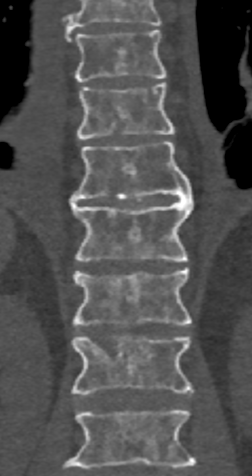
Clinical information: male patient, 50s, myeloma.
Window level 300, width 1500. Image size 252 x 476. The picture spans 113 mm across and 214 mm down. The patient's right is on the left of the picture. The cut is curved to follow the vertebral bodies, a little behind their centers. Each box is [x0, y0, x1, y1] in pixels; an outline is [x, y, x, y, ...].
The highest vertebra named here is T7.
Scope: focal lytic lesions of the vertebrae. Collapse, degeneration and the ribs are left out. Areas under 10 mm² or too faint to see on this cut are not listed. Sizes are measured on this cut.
Coronal CT reformat of the spine, standard (polyenergetic) image; non-contrast, dual-layer spectral CT.
The image shows T7 to L2.
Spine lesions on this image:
Focal osteolytic lesion, 0.8 x 0.3 cm, at [80, 11, 93, 21]. 0.4 x 0.3 cm focal osteolytic lesion, at [147, 14, 155, 21]. 2.4 x 1.7 cm focal osteolytic lesion, seen as 2 separate areas, of which the first was measured, [82, 39, 121, 76] and [133, 35, 152, 55]; about 60 HU inside. 1.3 x 0.7 cm focal osteolytic lesion, seen as 3 separate areas, of which the first was measured, [130, 95, 144, 121], [148, 117, 163, 128] and [88, 117, 98, 129]; about 70 HU inside. Focal osteolytic lesion, 3.1 x 1.9 cm, seen as 3 separate areas, of which the first was measured, outline [162, 146, 167, 147, 164, 166, 174, 180, 171, 187, 151, 189, 126, 187, 120, 191, 114, 191, 115, 175, 112, 170, 119, 169, 127, 175, 125, 176, 131, 183, 138, 183, 141, 179, 135, 164, 137, 159, 140, 155, 146, 154, 148, 148], [93, 151, 114, 169] and [87, 180, 97, 193]; about 60 HU inside. 1.9 x 1.4 cm focal osteolytic lesion, seen as 2 separate areas, of which the first was measured, [92, 211, 131, 242] and outline [157, 211, 175, 211, 176, 218, 165, 230, 164, 234, 154, 241, 152, 239, 146, 239, 141, 233, 143, 231, 154, 230, 157, 224, 168, 224, 167, 222, 161, 222, 158, 219, 165, 218, 166, 215, 157, 213]; about 60 HU inside. 1.8 x 0.9 cm focal osteolytic lesion, outline [90, 284, 107, 287, 106, 298, 99, 299, 91, 307, 91, 314, 93, 317, 92, 319, 85, 320, 82, 312, 84, 308, 89, 306, 92, 299, 90, 295, 92, 292]; about 80 HU inside. 1.6 x 0.9 cm focal osteolytic lesion, at [142, 279, 172, 298]; about 120 HU inside. Focal osteolytic lesion, 1.3 x 0.9 cm, at [80, 366, 106, 387]; about 80 HU inside. 1.7 x 1.3 cm focal osteolytic lesion, at [152, 343, 182, 375]; about 80 HU inside. Focal osteolytic lesion, 2.1 x 1.0 cm, seen as 4 separate areas, of which the first was measured, [82, 418, 107, 462], [159, 439, 171, 460], [177, 450, 186, 459] and [161, 420, 169, 427]; about 90 HU inside. 0.8 x 0.6 cm focal osteolytic lesion, at [127, 442, 142, 454].
Total: twelve focal osteolytic lesions. Largest: 3.1 x 1.9 cm.